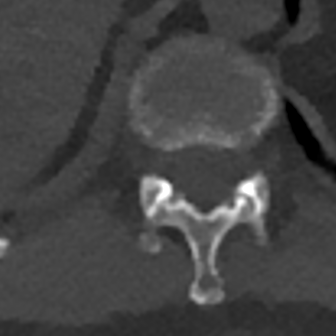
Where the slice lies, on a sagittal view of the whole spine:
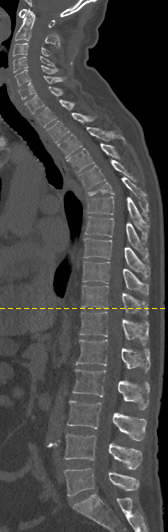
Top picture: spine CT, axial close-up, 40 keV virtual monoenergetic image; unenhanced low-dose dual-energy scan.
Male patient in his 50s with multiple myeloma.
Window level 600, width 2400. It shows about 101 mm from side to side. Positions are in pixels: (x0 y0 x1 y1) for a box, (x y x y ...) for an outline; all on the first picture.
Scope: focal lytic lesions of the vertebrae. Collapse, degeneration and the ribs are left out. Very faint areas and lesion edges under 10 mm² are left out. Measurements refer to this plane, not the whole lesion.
Levels in the slice: T11 and T12.
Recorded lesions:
No lytic lesion was outlined on this cut.